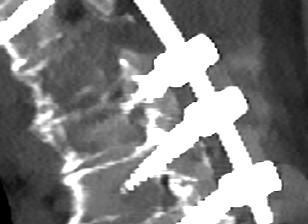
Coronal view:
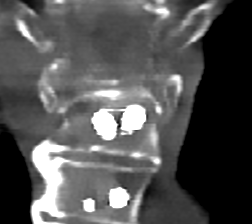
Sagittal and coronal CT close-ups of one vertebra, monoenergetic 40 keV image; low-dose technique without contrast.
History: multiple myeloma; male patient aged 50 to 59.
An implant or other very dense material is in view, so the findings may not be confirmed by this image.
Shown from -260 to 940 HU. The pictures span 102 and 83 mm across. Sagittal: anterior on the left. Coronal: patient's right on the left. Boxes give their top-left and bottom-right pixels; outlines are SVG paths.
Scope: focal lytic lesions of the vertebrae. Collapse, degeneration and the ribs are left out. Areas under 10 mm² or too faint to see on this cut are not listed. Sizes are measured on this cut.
Region: thoracic spine.
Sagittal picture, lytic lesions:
No focal lytic lesion is marked on this image.
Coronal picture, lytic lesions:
No lytic lesion is recorded on this cut.